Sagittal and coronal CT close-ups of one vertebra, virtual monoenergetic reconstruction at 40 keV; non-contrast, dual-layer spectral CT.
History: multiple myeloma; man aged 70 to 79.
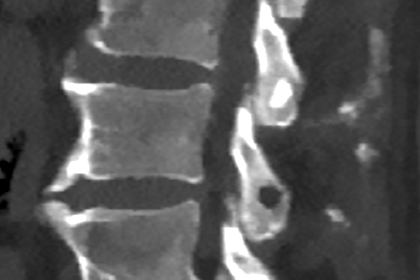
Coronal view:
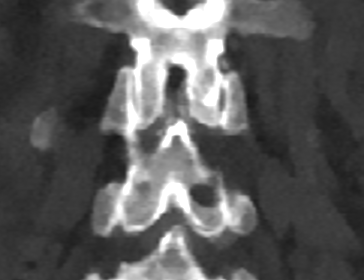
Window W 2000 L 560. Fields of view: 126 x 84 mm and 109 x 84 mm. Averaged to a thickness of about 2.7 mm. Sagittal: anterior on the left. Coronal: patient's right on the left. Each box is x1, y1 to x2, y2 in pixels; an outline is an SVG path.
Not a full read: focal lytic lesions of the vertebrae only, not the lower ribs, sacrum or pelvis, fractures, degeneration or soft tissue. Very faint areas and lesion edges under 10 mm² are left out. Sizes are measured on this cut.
Region: lumbar spine.
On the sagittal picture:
- 6 mm focal osteolytic lesion, at x1=263 y1=189 x2=277 y2=206.
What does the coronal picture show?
- 5 mm focal osteolytic lesion, at x1=196 y1=187 x2=210 y2=204.
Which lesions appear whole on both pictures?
The lesion at x1=263 y1=189 x2=277 y2=206 (sagittal) is the one at x1=196 y1=187 x2=210 y2=204 (coronal): 4 mm front to back, 4 mm side to side, 5 mm tall.